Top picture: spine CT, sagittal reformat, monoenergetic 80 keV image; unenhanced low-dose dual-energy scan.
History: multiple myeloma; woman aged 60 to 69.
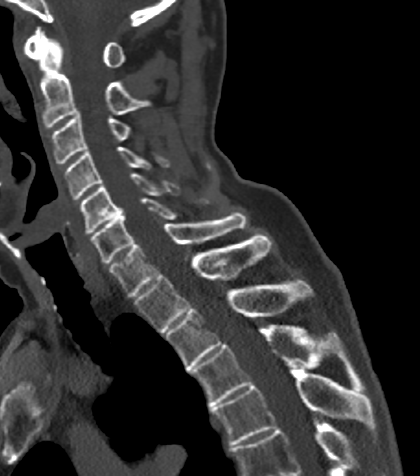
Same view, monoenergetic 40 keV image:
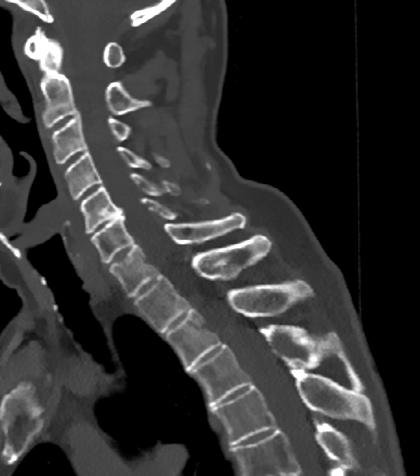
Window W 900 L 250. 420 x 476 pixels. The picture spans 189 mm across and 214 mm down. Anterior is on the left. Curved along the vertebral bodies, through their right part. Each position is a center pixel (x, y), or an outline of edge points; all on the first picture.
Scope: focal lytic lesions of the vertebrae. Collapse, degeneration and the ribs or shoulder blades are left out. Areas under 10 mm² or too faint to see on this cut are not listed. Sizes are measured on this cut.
Vertebrae in view: C1 to T5.
Spine lesions on this image:
Lytic lesion, 5 mm, at center (52, 93). 9 mm lytic lesion, at center (106, 244). 16 mm lytic lesion, at center (289, 346). Partly shown lytic lesion, at center (263, 470). 14 mm lytic lesion, at center (280, 450).
In all, five lytic lesions on this image.